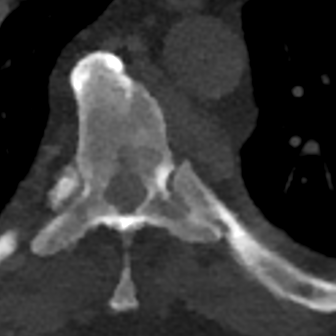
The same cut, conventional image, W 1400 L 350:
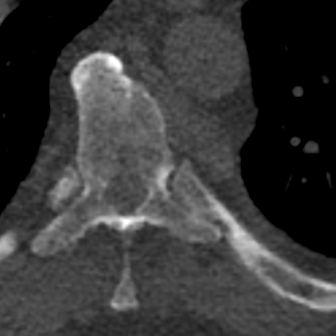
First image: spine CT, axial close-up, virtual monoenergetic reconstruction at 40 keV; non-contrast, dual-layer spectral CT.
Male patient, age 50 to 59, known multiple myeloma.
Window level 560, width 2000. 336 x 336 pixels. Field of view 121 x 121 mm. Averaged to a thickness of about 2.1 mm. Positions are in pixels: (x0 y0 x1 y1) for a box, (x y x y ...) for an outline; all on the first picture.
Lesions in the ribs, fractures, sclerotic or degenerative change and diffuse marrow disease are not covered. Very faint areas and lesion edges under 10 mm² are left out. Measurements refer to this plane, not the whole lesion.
Region: thoracic spine.
Levels in the slice: T9 and T10.
The vertebra's cross-section is at (30 52 219 253).
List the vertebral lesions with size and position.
No lytic lesion is recorded on this cut.